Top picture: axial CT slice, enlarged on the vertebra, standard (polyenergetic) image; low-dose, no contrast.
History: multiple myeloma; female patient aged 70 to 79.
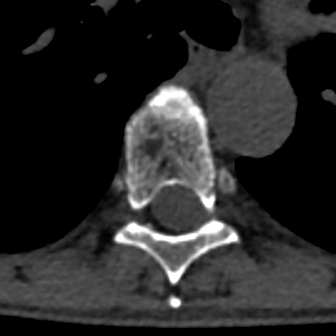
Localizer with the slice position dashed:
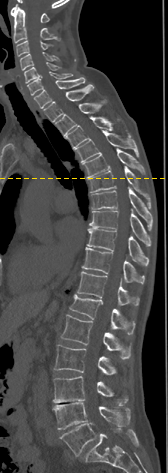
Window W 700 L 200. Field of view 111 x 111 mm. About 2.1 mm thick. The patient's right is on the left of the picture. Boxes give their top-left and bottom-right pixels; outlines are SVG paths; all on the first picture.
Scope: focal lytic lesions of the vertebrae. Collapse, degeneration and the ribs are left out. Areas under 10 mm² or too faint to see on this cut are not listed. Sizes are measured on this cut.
This is T6.
T6 lies at x1=115 y1=89 x2=237 y2=282.
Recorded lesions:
- 8 x 6 mm focal lytic lesion, at x1=141 y1=139 x2=162 y2=157.
- 7 x 5 mm focal lytic lesion, at x1=159 y1=159 x2=179 y2=177.